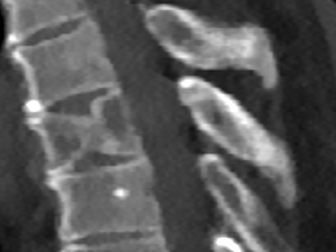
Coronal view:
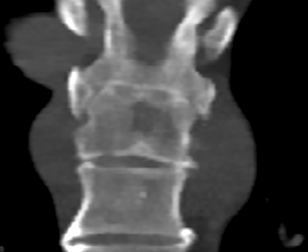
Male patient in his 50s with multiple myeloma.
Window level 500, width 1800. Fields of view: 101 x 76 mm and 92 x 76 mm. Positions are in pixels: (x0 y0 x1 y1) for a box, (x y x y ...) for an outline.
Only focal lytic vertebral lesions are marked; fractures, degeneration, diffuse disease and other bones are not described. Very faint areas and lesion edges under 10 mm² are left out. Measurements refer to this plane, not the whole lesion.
Spine CT, one level in sagittal and coronal reformats, monoenergetic 40 keV image; low-dose, no contrast.
Region: thoracic spine.
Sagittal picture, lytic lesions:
[{"label": "lytic lesion", "size": "8 mm", "location": "(55 134 79 158)"},
{"label": "lytic lesion", "size": "10 mm", "location": "(103 100 125 133)"}]
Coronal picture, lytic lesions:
[{"label": "lytic lesion", "size": "15 mm", "location": "outline (138 102 157 108 160 115 168 115 171 118 175 130 171 138 163 135 164 129 159 122 146 132 127 129 134 119 133 106)"}]
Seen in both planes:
Sagittal (103 100 125 133) matches coronal (127 102 175 138); AP 7 mm, transverse 14 mm, craniocaudal 11 mm.